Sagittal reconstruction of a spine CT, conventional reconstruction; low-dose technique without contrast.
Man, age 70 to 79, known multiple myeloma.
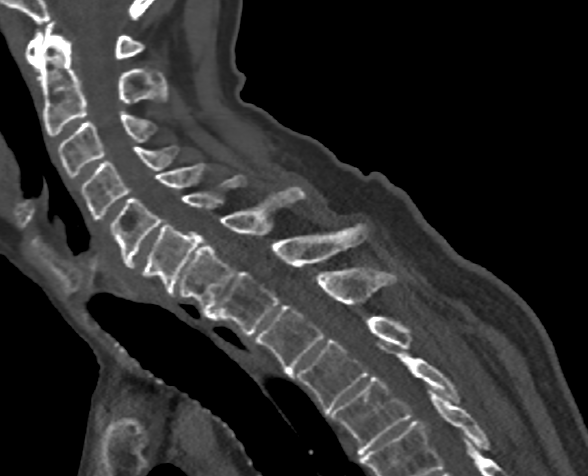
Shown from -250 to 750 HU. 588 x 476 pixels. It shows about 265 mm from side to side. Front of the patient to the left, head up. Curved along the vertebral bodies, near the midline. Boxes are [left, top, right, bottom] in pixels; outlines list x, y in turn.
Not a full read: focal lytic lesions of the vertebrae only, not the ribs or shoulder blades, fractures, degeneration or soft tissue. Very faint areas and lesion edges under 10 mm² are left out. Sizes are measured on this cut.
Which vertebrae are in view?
Levels shown: C1 to T6.
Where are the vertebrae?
C1: [26, 31, 142, 67]; C2: [39, 25, 167, 134]; C3: [58, 111, 155, 176]; C4: [82, 146, 177, 218]; C5: [110, 165, 203, 267]; C6: [143, 176, 243, 293]; C7: [180, 189, 303, 316]; T1: [212, 229, 365, 334]; T2: [256, 270, 387, 374]; T3: [297, 317, 411, 412]; T4: [332, 354, 458, 453]; T5: [362, 392, 489, 475]; T6: [444, 443, 507, 475]
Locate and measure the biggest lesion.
Focal lytic lesion, 13 x 8 mm, at [306, 368, 331, 391]; about 20 HU inside.
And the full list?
Focal lytic lesion, 12 x 7 mm, at [50, 87, 64, 112]; about 20 HU inside.
Focal lytic lesion, 6 x 5 mm, at [132, 78, 142, 89].
Focal lytic lesion, 9 x 5 mm, at [87, 182, 105, 196].
Focal lytic lesion, 10 x 7 mm, at [121, 211, 138, 230]; about -20 HU inside.
Focal lytic lesion, 5 x 3 mm, at [195, 285, 203, 292].
Focal lytic lesion, 9 x 4 mm, at [232, 294, 251, 306].
Focal lytic lesion, 8 x 4 mm, at [284, 334, 299, 343].
Focal lytic lesion, 13 x 8 mm, at [306, 368, 331, 391]; about 20 HU inside.
Focal lytic lesion, 11 x 7 mm, seen as 2 separate areas, of which the first was measured, [358, 418, 376, 439] and [347, 404, 361, 415]; about 30 HU inside.
Focal lytic lesion, 10 x 6 mm, seen as 2 separate areas, of which the first was measured, [414, 453, 435, 466] and [401, 441, 411, 451]; about 0 HU inside.